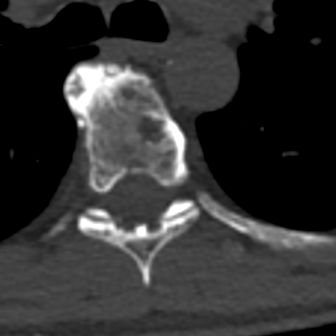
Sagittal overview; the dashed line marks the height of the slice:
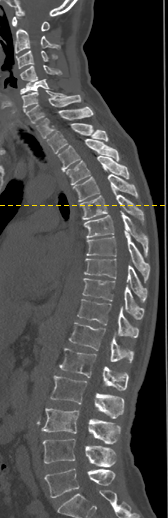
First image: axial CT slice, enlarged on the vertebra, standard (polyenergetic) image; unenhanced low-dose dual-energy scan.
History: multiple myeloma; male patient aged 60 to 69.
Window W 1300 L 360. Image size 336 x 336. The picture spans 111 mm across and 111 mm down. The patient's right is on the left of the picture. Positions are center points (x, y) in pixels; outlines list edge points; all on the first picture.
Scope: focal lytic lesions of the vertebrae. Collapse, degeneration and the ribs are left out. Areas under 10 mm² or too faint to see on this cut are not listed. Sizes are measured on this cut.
Levels in the slice: T6 and T7.
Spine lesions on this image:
5 x 4 mm osteolytic lesion, at center (129, 93).
10 x 7 mm osteolytic lesion, at center (149, 129).